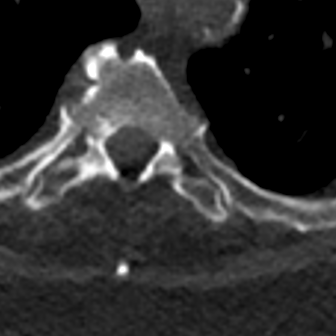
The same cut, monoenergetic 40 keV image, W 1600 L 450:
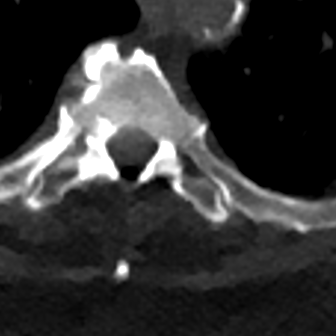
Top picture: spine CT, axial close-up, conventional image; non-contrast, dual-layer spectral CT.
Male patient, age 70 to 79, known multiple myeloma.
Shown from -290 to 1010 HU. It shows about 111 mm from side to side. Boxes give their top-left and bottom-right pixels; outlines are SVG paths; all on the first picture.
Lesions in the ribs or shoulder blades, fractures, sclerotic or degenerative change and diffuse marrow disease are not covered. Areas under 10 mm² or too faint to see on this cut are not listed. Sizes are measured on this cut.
Thoracic spine.
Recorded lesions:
No lytic lesion was outlined on this cut.